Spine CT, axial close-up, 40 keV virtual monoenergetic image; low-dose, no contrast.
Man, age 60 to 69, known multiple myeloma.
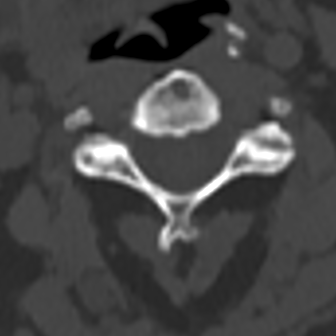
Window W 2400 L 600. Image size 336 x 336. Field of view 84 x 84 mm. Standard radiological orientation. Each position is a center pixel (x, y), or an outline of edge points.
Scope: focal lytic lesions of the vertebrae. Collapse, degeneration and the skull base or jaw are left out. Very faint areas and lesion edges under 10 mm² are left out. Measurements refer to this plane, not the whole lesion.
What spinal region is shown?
The slice lies in the cervical spine.
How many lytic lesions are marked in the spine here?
One lytic lesion.
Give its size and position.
- Lytic lesion, 0.6 x 0.4 cm, at center (179, 89).